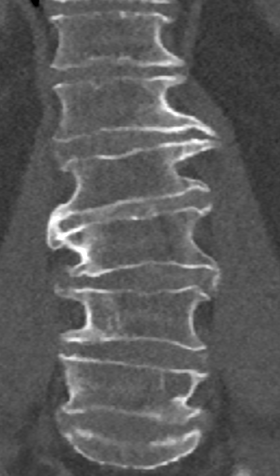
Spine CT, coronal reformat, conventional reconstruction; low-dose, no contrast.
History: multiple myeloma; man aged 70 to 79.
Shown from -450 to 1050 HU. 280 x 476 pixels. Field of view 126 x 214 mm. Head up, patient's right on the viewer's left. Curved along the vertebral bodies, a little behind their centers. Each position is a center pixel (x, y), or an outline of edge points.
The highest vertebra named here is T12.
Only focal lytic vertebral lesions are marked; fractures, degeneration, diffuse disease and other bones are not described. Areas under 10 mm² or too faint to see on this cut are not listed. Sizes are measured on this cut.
The image shows T12 to L5.
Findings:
[{"label": "focal lytic lesion", "size": "13 mm", "location": "center (177, 385)", "density": "attenuation near 60 HU"}]